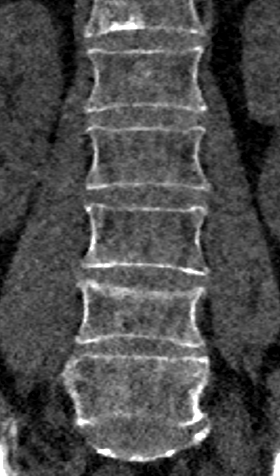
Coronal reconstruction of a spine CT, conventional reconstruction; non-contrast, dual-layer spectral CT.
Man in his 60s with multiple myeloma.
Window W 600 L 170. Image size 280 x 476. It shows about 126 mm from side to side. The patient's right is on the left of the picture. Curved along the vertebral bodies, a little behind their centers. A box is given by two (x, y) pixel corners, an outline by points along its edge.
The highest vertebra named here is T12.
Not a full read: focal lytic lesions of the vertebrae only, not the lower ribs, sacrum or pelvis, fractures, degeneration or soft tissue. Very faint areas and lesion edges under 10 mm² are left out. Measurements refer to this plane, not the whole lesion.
The image shows T12 to L5.
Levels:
T12: (84, 0)-(204, 36); L1: (84, 46)-(207, 111); L2: (86, 125)-(209, 189); L3: (82, 204)-(208, 273); L4: (76, 280)-(204, 347); L5: (62, 354)-(209, 425)
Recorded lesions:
- Focal lytic lesion, 6 by 5 mm, at (101, 70)-(112, 81).
- Focal lytic lesion, 16 by 8 mm, at (99, 151)-(117, 182).
- Focal lytic lesion, 17 by 11 mm, outline (184, 145) (192, 148) (190, 156) (192, 163) (189, 169) (194, 173) (187, 177) (181, 177) (178, 167) (174, 165) (182, 159) (181, 156) (179, 154) (169, 154) (167, 152) (167, 148) (180, 150).
- Focal lytic lesion, 15 by 7 mm, at (97, 214)-(114, 242).
- Focal lytic lesion, 15 by 7 mm, at (180, 220)-(194, 253).
- Focal lytic lesion, 13 by 5 mm, at (124, 316)-(152, 328).
- Focal lytic lesion, 6 by 5 mm, at (82, 364)-(93, 376).